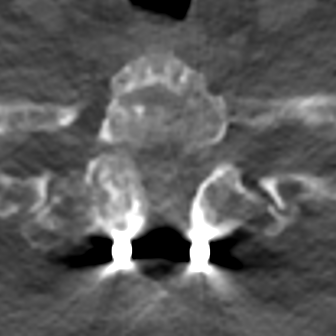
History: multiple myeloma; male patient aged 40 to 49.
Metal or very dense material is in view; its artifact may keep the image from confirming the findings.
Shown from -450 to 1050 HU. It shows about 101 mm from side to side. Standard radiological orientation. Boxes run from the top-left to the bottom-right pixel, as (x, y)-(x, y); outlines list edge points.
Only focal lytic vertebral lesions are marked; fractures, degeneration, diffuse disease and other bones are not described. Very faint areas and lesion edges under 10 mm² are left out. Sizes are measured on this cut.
Axial CT slice, enlarged on the vertebra, standard (polyenergetic) image; low-dose, no contrast.
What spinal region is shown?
The slice lies in the cervical and thoracic spine.
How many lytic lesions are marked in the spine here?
No focal lytic lesion is marked on this image.